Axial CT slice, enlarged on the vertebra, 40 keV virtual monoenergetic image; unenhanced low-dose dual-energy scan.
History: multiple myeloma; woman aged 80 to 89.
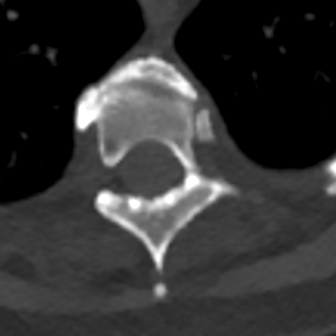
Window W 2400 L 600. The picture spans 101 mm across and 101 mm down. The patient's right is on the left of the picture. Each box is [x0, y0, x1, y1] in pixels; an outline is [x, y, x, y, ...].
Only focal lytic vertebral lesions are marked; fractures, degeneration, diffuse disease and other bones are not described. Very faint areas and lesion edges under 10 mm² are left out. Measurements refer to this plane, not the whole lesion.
Region: thoracic spine.
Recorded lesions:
| Label | Size on this cut | Position |
|---|---|---|
| focal osteolytic lesion | 5 by 4 mm | [104, 138, 118, 152] |